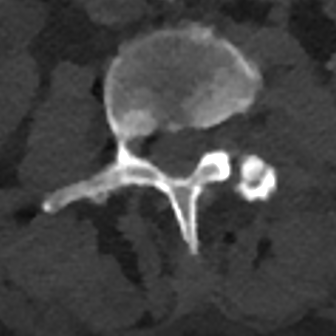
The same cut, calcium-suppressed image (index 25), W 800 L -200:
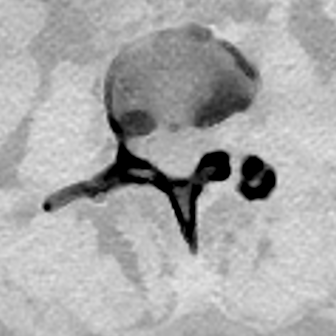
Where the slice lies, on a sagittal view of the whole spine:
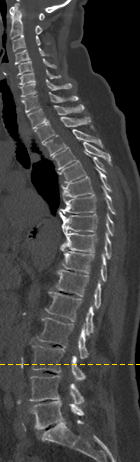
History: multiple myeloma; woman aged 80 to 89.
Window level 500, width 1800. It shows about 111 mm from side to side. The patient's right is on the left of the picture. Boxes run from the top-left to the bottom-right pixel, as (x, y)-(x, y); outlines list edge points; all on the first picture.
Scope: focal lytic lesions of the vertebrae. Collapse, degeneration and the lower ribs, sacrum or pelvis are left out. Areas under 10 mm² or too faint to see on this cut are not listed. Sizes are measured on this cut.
First image: transverse CT image centered on the spine, monoenergetic 40 keV image; unenhanced low-dose dual-energy scan.
The slice cuts parts of L3 and L4.
L3 lies at (44, 30)-(273, 251).
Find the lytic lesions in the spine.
No lytic lesion is recorded on this cut.